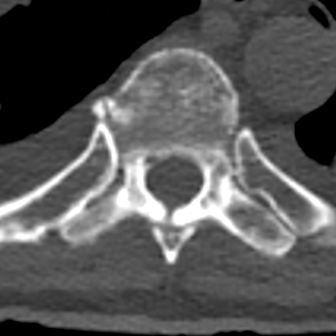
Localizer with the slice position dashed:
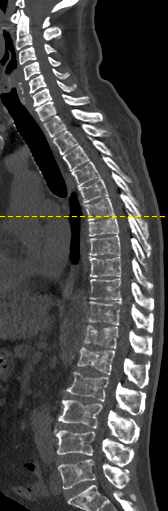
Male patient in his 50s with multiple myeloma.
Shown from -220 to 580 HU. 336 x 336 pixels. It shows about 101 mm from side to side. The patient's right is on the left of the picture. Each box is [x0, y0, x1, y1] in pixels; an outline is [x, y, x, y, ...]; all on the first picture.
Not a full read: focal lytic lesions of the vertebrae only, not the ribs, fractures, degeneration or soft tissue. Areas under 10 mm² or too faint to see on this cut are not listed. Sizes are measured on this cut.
First image: axial CT of the spine, zoomed in, virtual monoenergetic reconstruction at 120 keV; low-dose technique without contrast.
The slice cuts parts of T6 and T7.
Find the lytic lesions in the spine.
Focal lytic lesion, 5 by 3 mm, at [121, 93, 136, 104].
Focal lytic lesion, 7 by 4 mm, seen as 2 separate areas, of which the first was measured, [161, 61, 182, 73] and [188, 64, 202, 79].